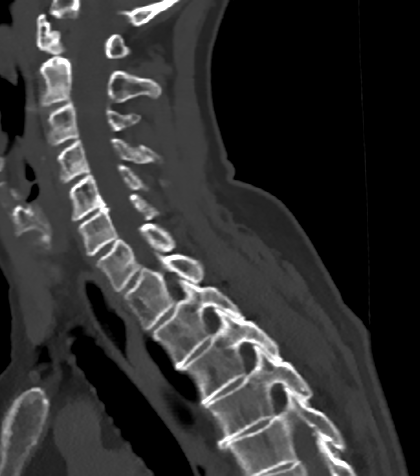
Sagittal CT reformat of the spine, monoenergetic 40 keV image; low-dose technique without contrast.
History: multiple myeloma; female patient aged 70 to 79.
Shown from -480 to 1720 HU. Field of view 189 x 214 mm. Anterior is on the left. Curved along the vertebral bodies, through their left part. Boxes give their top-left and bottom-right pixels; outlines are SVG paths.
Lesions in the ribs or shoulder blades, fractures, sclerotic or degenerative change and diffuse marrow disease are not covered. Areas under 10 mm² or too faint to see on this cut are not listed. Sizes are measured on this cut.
The image shows C1 to T6.
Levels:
C1: x1=37 y1=14 x2=127 y2=57
C2: x1=40 y1=56 x2=160 y2=104
C3: x1=48 y1=102 x2=140 y2=143
C4: x1=57 y1=138 x2=160 y2=181
C5: x1=70 y1=165 x2=146 y2=220
C6: x1=79 y1=195 x2=157 y2=255
C7: x1=96 y1=224 x2=173 y2=291
T1: x1=124 y1=255 x2=202 y2=328
T2: x1=154 y1=282 x2=239 y2=366
T3: x1=182 y1=310 x2=278 y2=401
T4: x1=205 y1=345 x2=312 y2=438
T5: x1=218 y1=392 x2=345 y2=475
T6: x1=264 y1=438 x2=356 y2=475
Recorded lesions:
Osteolytic lesion, 0.6 x 0.4 cm, at x1=55 y1=112 x2=67 y2=120. Osteolytic lesion, 0.7 x 0.4 cm, at x1=80 y1=184 x2=91 y2=198. 1.3 x 0.5 cm osteolytic lesion, at x1=132 y1=296 x2=153 y2=319. 0.7 x 0.5 cm osteolytic lesion, seen as 2 separate areas, of which the first was measured, x1=178 y1=337 x2=191 y2=349 and x1=169 y1=325 x2=178 y2=332. 0.6 x 0.5 cm osteolytic lesion, at x1=184 y1=308 x2=195 y2=319. Osteolytic lesion, 1.2 x 0.4 cm, at x1=207 y1=363 x2=219 y2=387. 0.5 x 0.3 cm osteolytic lesion, at x1=222 y1=348 x2=232 y2=356. Osteolytic lesion, 0.8 x 0.4 cm, at x1=262 y1=433 x2=272 y2=448.
Summary: eight osteolytic lesions.